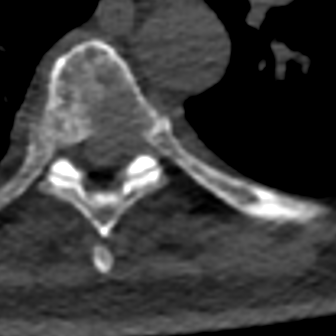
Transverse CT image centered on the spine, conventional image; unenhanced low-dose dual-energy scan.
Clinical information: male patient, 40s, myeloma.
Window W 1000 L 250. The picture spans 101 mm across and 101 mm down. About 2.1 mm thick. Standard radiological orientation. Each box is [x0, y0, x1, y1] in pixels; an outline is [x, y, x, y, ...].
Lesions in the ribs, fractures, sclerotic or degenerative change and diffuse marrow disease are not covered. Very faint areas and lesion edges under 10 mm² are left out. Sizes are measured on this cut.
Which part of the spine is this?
Thoracic spine.
The vertebra's cross-section is at [42, 42, 162, 236].
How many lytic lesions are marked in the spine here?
Two focal lytic lesions.
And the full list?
- 4 mm focal lytic lesion, in 2 parts (size of the first), [62, 71, 74, 83] and [62, 91, 73, 106].
- 17 mm focal lytic lesion, in 2 parts (size of the first), [88, 91, 142, 125] and [96, 71, 116, 86].